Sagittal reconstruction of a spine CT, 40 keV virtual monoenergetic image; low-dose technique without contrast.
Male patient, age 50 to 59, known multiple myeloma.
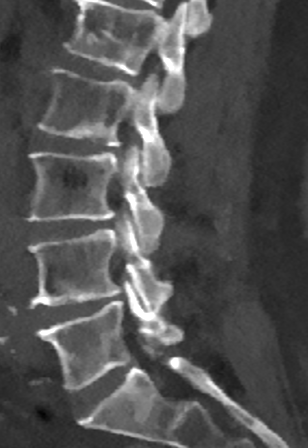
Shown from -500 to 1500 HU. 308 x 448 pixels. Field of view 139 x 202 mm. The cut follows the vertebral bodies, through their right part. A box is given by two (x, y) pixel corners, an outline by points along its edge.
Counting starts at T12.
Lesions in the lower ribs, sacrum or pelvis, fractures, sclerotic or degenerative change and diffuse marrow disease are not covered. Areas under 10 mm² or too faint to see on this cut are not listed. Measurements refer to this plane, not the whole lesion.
Levels shown: T12 to L5.
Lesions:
| Finding | Size | Location |
|---|---|---|
| osteolytic lesion | 1.3 x 0.9 cm | (85, 10)-(105, 35) |
| osteolytic lesion | 1.3 x 0.8 cm | (135, 23)-(154, 46) |
| osteolytic lesion | 1.1 x 0.5 cm | (104, 104)-(116, 126) |
| osteolytic lesion | 1.5 x 1.1 cm | (59, 162)-(86, 189) |